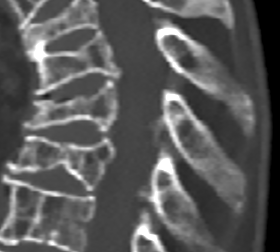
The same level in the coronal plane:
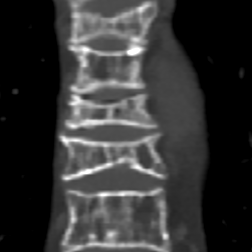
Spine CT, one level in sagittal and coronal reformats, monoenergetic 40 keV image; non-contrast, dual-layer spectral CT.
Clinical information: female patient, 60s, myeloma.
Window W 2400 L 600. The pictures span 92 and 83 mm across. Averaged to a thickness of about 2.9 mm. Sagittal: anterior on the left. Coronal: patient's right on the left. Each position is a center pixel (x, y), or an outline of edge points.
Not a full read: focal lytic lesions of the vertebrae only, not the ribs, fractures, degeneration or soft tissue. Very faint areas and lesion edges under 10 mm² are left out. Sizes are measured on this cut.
Thoracic spine.
Centered on T7. Also in view: T4, T5, T6, T8 and T9.
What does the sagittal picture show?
Focal osteolytic lesion, partly shown, at center (22, 6). 6 x 3 mm focal osteolytic lesion, at center (97, 57). Focal osteolytic lesion, 5 x 3 mm, at center (58, 113). Focal osteolytic lesion, 6 x 5 mm, at center (98, 106). Focal osteolytic lesion, 8 x 4 mm, in 2 parts (size of the first), center (96, 155) and center (44, 150). Focal osteolytic lesion, 9 x 6 mm, in 3 parts (size of the first), center (52, 209), center (23, 196) and center (21, 227).
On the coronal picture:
7 x 3 mm focal osteolytic lesion, at center (129, 26). Focal osteolytic lesion, 10 x 8 mm, at center (100, 66). Focal osteolytic lesion, 5 x 3 mm, at center (99, 113). 8 x 4 mm focal osteolytic lesion, at center (144, 156). 17 x 9 mm focal osteolytic lesion, in 4 parts (size of the first), center (146, 219), center (87, 230), center (87, 207) and center (115, 203).
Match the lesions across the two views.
Sagittal center (97, 57) matches coronal center (100, 66); AP 3 mm, transverse 8 mm, craniocaudal 8 mm.
The lesion at center (58, 113) (sagittal) is the one at center (99, 113) (coronal): 5 mm front to back, 5 mm side to side, 3 mm tall.